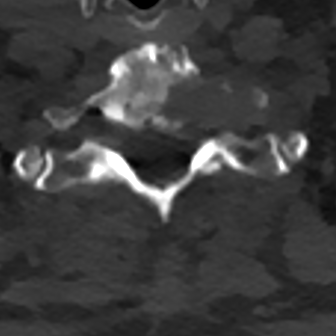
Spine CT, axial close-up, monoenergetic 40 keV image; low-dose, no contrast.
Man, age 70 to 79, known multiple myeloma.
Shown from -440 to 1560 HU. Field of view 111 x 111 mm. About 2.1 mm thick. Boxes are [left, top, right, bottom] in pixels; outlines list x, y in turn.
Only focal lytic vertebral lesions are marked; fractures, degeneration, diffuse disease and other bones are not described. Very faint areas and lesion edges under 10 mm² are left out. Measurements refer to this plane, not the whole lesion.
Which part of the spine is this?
Cervical and thoracic spine.
Levels in the slice: C6, C7 and T1.
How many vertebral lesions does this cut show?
One osteolytic lesion.
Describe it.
- Osteolytic lesion, 19 mm, at [162, 75, 211, 124].